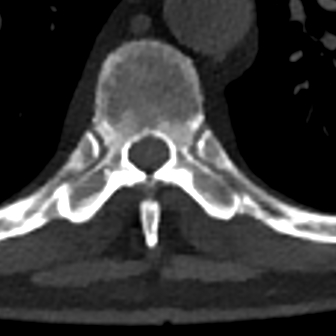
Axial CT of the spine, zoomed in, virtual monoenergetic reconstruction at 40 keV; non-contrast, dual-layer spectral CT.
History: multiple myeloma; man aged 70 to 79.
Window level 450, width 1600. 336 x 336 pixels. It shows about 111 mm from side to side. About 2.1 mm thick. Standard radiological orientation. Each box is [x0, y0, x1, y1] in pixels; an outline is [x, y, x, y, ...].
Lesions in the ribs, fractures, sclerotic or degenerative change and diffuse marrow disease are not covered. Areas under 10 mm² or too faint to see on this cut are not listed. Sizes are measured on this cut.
Region: thoracic spine.
The slice cuts parts of T8 and T9.
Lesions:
No lytic lesion is recorded on this cut.